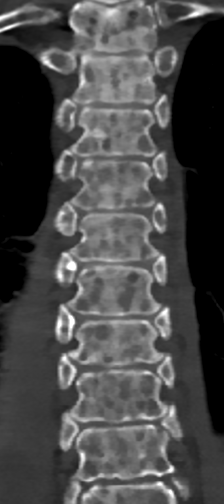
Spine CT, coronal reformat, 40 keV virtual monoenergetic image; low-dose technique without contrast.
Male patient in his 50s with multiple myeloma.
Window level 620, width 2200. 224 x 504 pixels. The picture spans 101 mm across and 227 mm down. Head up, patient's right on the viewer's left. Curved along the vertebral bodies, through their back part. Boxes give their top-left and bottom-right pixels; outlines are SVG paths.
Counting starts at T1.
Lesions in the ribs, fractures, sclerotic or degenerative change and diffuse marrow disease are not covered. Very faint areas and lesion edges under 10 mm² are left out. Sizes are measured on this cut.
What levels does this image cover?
Vertebrae in view: T1 to T10.
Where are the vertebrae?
T1: x1=68 y1=0 x2=156 y2=52; T2: x1=75 y1=55 x2=156 y2=104; T3: x1=74 y1=108 x2=156 y2=156; T4: x1=73 y1=160 x2=154 y2=208; T5: x1=72 y1=214 x2=156 y2=262; T6: x1=68 y1=266 x2=158 y2=315; T7: x1=72 y1=320 x2=158 y2=365; T8: x1=71 y1=370 x2=164 y2=421; T9: x1=77 y1=424 x2=173 y2=481; T10: x1=81 y1=483 x2=175 y2=503
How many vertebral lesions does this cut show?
Eleven osteolytic lesions.
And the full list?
Osteolytic lesion, 9 mm, at x1=126 y1=12 x2=137 y2=28.
Osteolytic lesion, 5 mm, at x1=85 y1=68 x2=93 y2=77.
Osteolytic lesion, 7 mm, at x1=138 y1=136 x2=149 y2=149.
Osteolytic lesion, 5 mm, seen as 2 separate areas, of which the first was measured, x1=115 y1=240 x2=120 y2=251 and x1=142 y1=246 x2=147 y2=256.
Osteolytic lesion, 10 mm, seen as 2 separate areas, of which the first was measured, x1=89 y1=286 x2=101 y2=306 and x1=77 y1=299 x2=89 y2=309.
Osteolytic lesion, 17 mm, seen as 2 separate areas, of which the first was measured, outline M131 273L136 274L138 279H143L145 285L140 282L131 284L135 290L129 307L126 309L123 306H120L117 300L125 290L124 282Z and x1=141 y1=300 x2=147 y2=310.
Osteolytic lesion, 12 mm, at x1=82 y1=326 x2=108 y2=338.
Osteolytic lesion, 10 mm, seen as 2 separate areas, of which the first was measured, x1=121 y1=345 x2=141 y2=358 and x1=120 y1=333 x2=131 y2=342.
Osteolytic lesion, 10 mm, at x1=119 y1=379 x2=131 y2=400.
Osteolytic lesion, 8 mm, seen as 4 separate areas, of which the first was measured, x1=84 y1=461 x2=97 y2=475, x1=156 y1=457 x2=165 y2=469, x1=117 y1=440 x2=128 y2=452 and x1=88 y1=447 x2=100 y2=452.
Osteolytic lesion, partly visible, seen as 2 separate areas, outline M136 491H160L166 498L167 503H138L147 502L148 500L135 497Z and x1=117 y1=495 x2=124 y2=503.